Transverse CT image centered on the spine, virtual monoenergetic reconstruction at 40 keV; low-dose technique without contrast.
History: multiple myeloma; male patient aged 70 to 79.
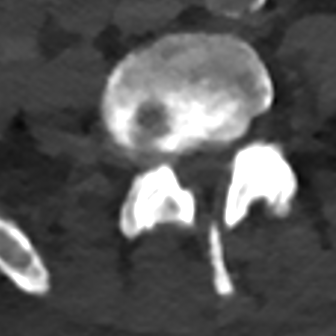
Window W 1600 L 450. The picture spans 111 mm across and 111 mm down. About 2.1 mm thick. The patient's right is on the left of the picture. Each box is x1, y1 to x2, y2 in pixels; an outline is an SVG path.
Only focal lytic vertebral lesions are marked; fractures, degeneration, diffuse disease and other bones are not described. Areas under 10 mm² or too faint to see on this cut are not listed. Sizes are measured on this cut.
Lumbar spine.
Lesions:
No focal lytic lesion is marked on this image.